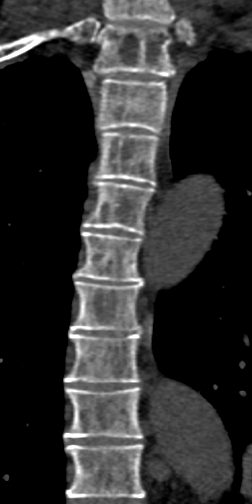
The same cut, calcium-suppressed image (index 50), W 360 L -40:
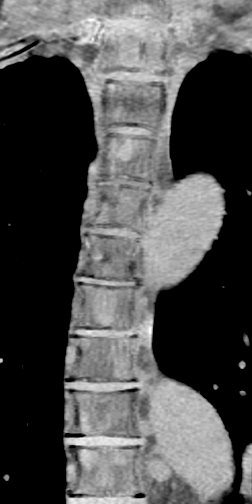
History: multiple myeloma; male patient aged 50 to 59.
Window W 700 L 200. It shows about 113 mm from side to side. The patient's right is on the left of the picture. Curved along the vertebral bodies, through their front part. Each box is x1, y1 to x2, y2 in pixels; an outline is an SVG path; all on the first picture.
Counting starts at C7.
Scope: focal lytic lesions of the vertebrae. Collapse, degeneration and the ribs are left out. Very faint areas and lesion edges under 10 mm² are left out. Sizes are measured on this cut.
Top picture: coronal CT reformat of the spine, standard (polyenergetic) image; low-dose technique without contrast.
The image shows C7 to T9.
Vertebrae:
C7: x1=102 y1=0 x2=175 y2=23
T1: x1=94 y1=25 x2=174 y2=76
T2: x1=96 y1=80 x2=167 y2=131
T3: x1=96 y1=132 x2=157 y2=183
T4: x1=84 y1=183 x2=152 y2=233
T5: x1=76 y1=232 x2=141 y2=281
T6: x1=71 y1=282 x2=140 y2=330
T7: x1=65 y1=334 x2=138 y2=381
T8: x1=64 y1=388 x2=142 y2=437
T9: x1=65 y1=446 x2=144 y2=497
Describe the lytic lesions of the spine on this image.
Lytic lesion, 1.4 x 0.9 cm, in 2 parts (size of the first), x1=119 y1=34 x2=138 y2=64 and x1=147 y1=34 x2=164 y2=62. 0.5 x 0.3 cm lytic lesion, at x1=113 y1=108 x2=122 y2=117. 1.0 x 0.6 cm lytic lesion, at x1=121 y1=139 x2=133 y2=159. 1.8 x 0.9 cm lytic lesion, in 2 parts (size of the first), x1=114 y1=188 x2=134 y2=226 and x1=99 y1=203 x2=107 y2=222. Lytic lesion, 0.5 x 0.3 cm, at x1=92 y1=254 x2=101 y2=260. Lytic lesion, 1.6 x 1.0 cm, at x1=92 y1=290 x2=113 y2=324. Lytic lesion, 0.9 x 0.5 cm, at x1=114 y1=360 x2=126 y2=377. 1.0 x 0.3 cm lytic lesion, at x1=80 y1=409 x2=87 y2=431. Lytic lesion, 0.8 x 0.6 cm, at x1=82 y1=450 x2=97 y2=467.
In all, nine lytic lesions on this image. The largest measures 1.8 x 0.9 cm.